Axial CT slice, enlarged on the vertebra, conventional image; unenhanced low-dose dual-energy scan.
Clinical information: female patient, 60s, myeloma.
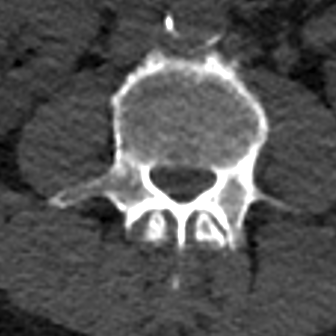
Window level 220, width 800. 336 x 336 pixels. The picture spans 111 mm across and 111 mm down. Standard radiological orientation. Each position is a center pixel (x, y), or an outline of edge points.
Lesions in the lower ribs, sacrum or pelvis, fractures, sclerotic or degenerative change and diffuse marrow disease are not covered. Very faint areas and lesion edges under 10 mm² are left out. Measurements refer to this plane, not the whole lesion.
Lumbar spine.
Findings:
No lytic lesion is recorded on this cut.